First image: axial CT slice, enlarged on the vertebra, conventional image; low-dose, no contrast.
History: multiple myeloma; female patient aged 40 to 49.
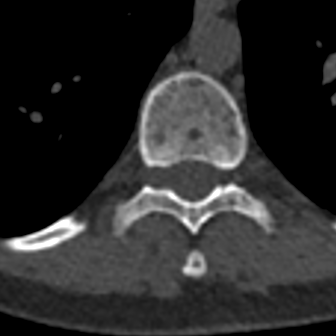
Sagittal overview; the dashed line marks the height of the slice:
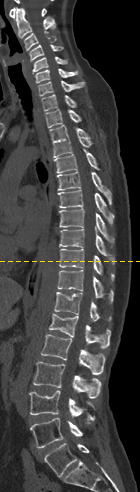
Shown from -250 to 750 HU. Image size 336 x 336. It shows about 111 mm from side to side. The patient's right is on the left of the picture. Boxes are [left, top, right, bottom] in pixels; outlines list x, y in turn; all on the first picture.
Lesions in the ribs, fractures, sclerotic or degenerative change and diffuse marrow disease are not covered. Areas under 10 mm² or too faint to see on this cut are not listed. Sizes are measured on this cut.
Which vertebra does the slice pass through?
Levels in the slice: T9 and T10.
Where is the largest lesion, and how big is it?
0.6 x 0.4 cm lytic lesion, at [186, 128, 203, 139].
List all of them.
0.4 x 0.3 cm lytic lesion, at [154, 132, 165, 142].
0.6 x 0.4 cm lytic lesion, at [186, 128, 203, 139].